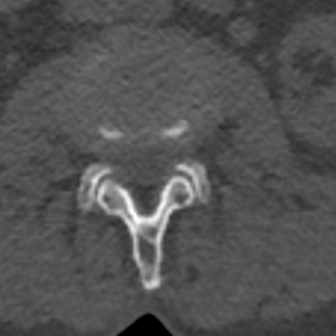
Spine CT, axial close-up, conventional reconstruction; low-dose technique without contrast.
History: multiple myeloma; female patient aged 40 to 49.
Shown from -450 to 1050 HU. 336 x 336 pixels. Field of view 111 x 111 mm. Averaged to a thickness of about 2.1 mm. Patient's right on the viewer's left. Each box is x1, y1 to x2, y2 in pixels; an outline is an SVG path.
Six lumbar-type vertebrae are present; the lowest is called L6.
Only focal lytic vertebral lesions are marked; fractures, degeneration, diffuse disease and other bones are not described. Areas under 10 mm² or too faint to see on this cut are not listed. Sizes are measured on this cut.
Region: lumbar spine.
Levels in the slice: L3 and L4.
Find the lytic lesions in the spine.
| Label | Size on this cut | Position |
|---|---|---|
| lytic lesion | 6 x 4 mm | x1=140 y1=242 x2=153 y2=260 |